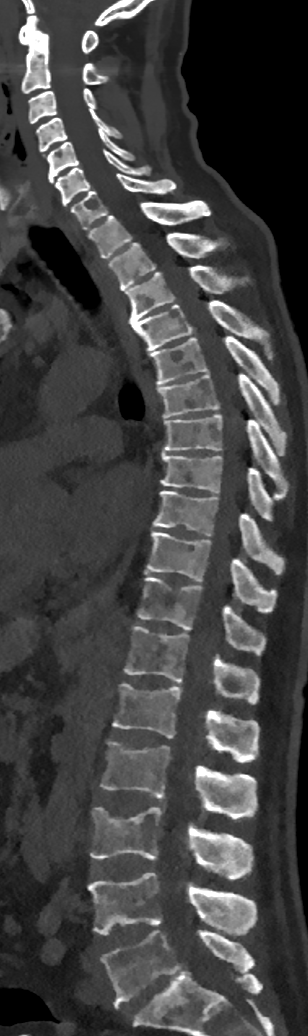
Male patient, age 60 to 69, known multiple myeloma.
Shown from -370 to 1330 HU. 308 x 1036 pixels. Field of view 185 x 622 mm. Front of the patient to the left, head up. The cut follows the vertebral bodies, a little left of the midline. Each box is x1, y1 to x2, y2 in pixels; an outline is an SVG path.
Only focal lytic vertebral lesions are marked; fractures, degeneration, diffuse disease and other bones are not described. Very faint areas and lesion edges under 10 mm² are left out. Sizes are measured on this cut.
Spine CT, sagittal reformat, 40 keV virtual monoenergetic image; non-contrast, dual-layer spectral CT.
The image shows C1 to L5.
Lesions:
0.5 x 0.4 cm focal lytic lesion, at x1=55 y1=151 x2=62 y2=157. 0.6 x 0.4 cm focal lytic lesion, at x1=82 y1=219 x2=89 y2=227. Focal lytic lesion, 1.0 x 0.8 cm, at x1=84 y1=196 x2=99 y2=209. 0.7 x 0.6 cm focal lytic lesion, at x1=144 y1=297 x2=153 y2=307. Focal lytic lesion, 1.7 x 0.6 cm, at x1=169 y1=310 x2=187 y2=332. 0.9 x 0.6 cm focal lytic lesion, at x1=170 y1=350 x2=183 y2=360. Focal lytic lesion, 0.7 x 0.6 cm, at x1=183 y1=361 x2=193 y2=371. 0.8 x 0.5 cm focal lytic lesion, at x1=185 y1=399 x2=194 y2=408. Focal lytic lesion, 1.1 x 0.8 cm, at x1=197 y1=379 x2=213 y2=394. 0.6 x 0.5 cm focal lytic lesion, at x1=184 y1=472 x2=191 y2=481. 0.7 x 0.3 cm focal lytic lesion, at x1=172 y1=499 x2=182 y2=504. 0.5 x 0.4 cm focal lytic lesion, at x1=187 y1=545 x2=193 y2=551. Focal lytic lesion, 1.1 x 0.8 cm, at x1=162 y1=591 x2=176 y2=607. 1.2 x 0.6 cm focal lytic lesion, at x1=151 y1=643 x2=167 y2=659. Focal lytic lesion, 0.8 x 0.6 cm, at x1=125 y1=698 x2=135 y2=708. Focal lytic lesion, 2.3 x 1.1 cm, at x1=140 y1=814 x2=158 y2=852. Focal lytic lesion, 2.3 x 1.8 cm, outline M142 887H144L146 890H149L151 887L153 888L150 892L156 895L157 902L155 904L159 906V910L157 912L161 915L160 916L128 917L126 915L125 912H128L133 906L138 908L139 906L144 904L145 901L140 896L142 894Z. 3.7 x 1.9 cm focal lytic lesion, outline M156 936H159L162 940V943L159 945L165 951L162 953L167 954L174 960V965L170 967L157 965V963L162 962L163 957L156 956L154 953L149 954L144 951H132L128 956L131 958L126 960L127 963L125 965H119V963L114 959L118 956L120 951L124 949L143 947L147 943H151Z.
Total: 18 focal lytic lesions. Largest: 3.7 x 1.9 cm.